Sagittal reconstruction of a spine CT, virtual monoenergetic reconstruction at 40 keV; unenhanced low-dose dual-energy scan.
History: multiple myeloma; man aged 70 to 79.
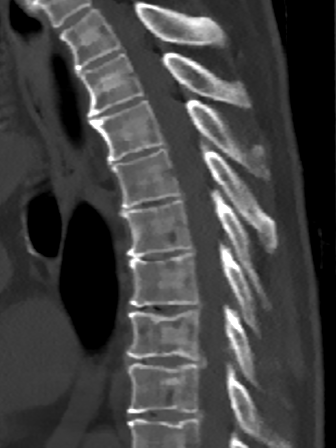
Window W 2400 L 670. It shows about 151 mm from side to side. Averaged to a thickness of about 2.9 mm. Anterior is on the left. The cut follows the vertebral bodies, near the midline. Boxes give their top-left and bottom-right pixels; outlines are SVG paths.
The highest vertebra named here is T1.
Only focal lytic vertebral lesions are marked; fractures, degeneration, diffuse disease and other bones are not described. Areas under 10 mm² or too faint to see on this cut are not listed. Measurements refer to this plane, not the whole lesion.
The image shows T1 to T10.
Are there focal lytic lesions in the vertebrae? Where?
[{"label": "focal lytic lesion", "size": "6 mm", "location": "x1=168 y1=230 x2=176 y2=242"},
{"label": "focal lytic lesion", "size": "6 mm", "location": "x1=173 y1=216 x2=184 y2=226"},
{"label": "focal lytic lesion", "size": "6 mm", "location": "x1=139 y1=325 x2=147 y2=337"},
{"label": "focal lytic lesion", "size": "4 mm", "location": "x1=172 y1=321 x2=180 y2=328"},
{"label": "focal lytic lesion", "size": "7 mm", "location": "x1=166 y1=389 x2=173 y2=404"}]